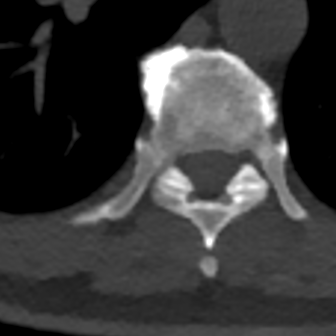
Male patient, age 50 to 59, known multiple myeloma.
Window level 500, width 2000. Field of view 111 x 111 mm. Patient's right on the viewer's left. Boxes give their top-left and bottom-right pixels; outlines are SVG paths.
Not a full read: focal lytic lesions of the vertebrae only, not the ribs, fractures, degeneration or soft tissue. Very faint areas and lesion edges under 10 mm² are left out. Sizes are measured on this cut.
Transverse CT image centered on the spine, monoenergetic 40 keV image; unenhanced low-dose dual-energy scan.
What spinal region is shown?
Region: thoracic spine.
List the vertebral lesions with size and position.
No lytic lesion is recorded on this cut.